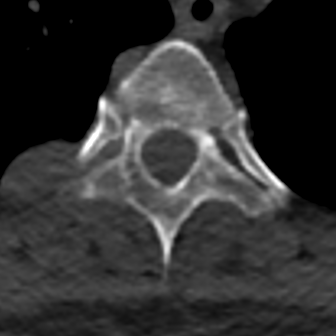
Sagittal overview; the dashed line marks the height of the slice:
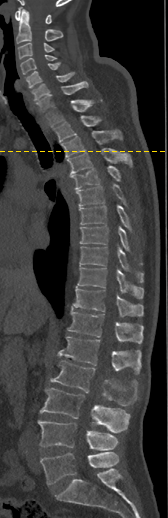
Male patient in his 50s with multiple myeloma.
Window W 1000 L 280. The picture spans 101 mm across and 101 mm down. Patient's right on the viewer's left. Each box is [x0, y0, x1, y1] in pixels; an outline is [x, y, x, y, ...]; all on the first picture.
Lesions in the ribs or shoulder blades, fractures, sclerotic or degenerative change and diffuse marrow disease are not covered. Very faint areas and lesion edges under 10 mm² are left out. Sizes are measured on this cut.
First image: axial CT slice, enlarged on the vertebra, conventional reconstruction; unenhanced low-dose dual-energy scan.
The slice cuts parts of T3 and T4.
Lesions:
No lytic lesion is recorded on this cut.